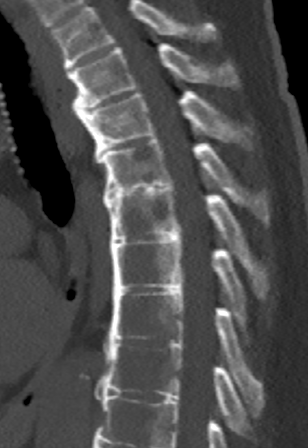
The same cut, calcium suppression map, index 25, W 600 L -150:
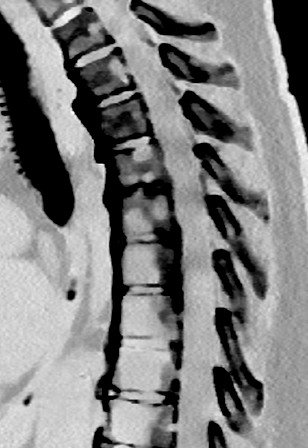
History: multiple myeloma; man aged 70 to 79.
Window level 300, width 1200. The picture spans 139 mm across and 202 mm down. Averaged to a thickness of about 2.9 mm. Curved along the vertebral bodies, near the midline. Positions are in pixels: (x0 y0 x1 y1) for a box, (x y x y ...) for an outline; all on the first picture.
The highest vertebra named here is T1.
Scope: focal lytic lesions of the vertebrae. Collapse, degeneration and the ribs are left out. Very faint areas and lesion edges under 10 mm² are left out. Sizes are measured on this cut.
Top picture: sagittal reconstruction of a spine CT, 80 keV virtual monoenergetic image; low-dose, no contrast.
Vertebrae in view: T1 to T10.
Recorded lesions:
| Finding | Size | Location |
|---|---|---|
| focal lytic lesion | 0.6 x 0.4 cm | (88 23 99 31) |
| focal lytic lesion | 1.2 x 0.7 cm | (108 59 128 82) |
| focal lytic lesion | 1.0 x 0.7 cm | in 2 parts (size of the first), (133 145 152 161) and (142 172 154 182) |
| focal lytic lesion | 1.3 x 1.1 cm | in 2 parts (size of the first), (125 208 150 234) and (151 201 167 219) |
| focal lytic lesion | 2.1 x 1.5 cm | (125 245 158 284) |
| focal lytic lesion | 2.7 x 1.9 cm | outline (125 296 130 296 133 299 140 296 147 297 150 310 156 312 158 321 163 326 167 337 155 338 154 335 149 334 132 334 124 338 120 328 123 323 123 300) |
| focal lytic lesion | 2.7 x 2.0 cm | outline (122 347 169 350 169 360 161 368 159 376 161 385 158 388 146 391 123 388 120 385 118 361) |
| focal lytic lesion | 2.4 x 1.9 cm | outline (117 401 141 404 156 413 156 418 146 424 146 430 150 433 147 444 136 445 123 442 117 440 111 433 112 409) |